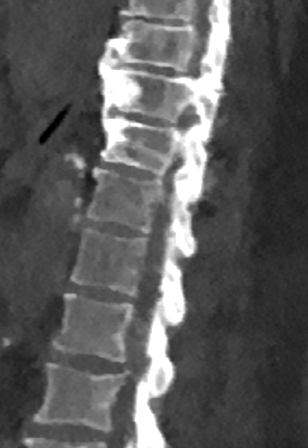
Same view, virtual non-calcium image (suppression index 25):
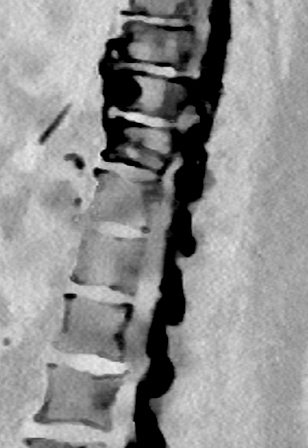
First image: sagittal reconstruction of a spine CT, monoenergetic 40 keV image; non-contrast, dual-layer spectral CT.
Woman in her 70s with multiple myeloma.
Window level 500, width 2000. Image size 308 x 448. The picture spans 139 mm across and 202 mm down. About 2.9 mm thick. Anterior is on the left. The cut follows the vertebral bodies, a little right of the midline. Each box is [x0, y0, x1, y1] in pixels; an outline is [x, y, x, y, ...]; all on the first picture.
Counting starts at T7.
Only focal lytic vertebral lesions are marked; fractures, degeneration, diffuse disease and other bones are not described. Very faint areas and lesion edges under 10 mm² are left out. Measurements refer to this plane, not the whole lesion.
The image shows T7 to L3.
Findings:
Osteolytic lesion, 10 mm, at [131, 44, 151, 59]. 12 mm osteolytic lesion, at [161, 32, 177, 58]. Osteolytic lesion, 15 mm, at [138, 76, 165, 104]. 7 mm osteolytic lesion, at [127, 149, 138, 158].
Summary: four osteolytic lesions. The largest measures 15 mm.